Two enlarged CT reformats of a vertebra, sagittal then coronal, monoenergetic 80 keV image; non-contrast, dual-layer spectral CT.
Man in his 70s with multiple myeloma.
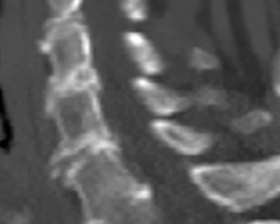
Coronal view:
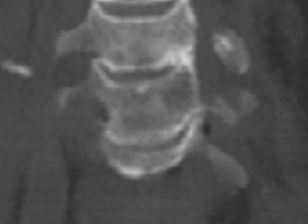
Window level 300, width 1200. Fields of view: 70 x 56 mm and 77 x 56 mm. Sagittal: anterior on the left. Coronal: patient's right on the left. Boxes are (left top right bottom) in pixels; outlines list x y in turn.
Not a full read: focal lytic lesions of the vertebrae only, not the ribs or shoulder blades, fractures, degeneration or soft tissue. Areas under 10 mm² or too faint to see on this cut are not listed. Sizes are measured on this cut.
The pictures show the cervical spine.
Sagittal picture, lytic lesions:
[{"label": "focal lytic lesion", "size": "0.8 x 0.4 cm", "location": "outline (65 105 70 105 77 113 81 131 76 137 70 136 64 128 60 110)"}]
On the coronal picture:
[{"label": "focal lytic lesion", "size": "0.8 x 0.7 cm", "location": "outline (180 80 188 82 191 105 187 110 172 110 164 102 162 92 174 87)"}]
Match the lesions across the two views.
The lesion at (60 105 81 137) (sagittal) is the one at (162 80 191 110) (coronal): 5 mm front to back, 7 mm side to side, 8 mm tall.